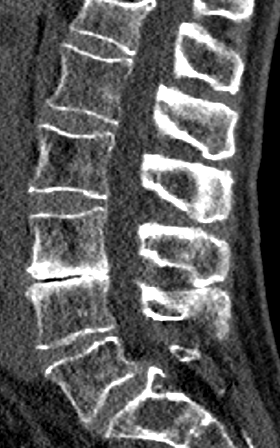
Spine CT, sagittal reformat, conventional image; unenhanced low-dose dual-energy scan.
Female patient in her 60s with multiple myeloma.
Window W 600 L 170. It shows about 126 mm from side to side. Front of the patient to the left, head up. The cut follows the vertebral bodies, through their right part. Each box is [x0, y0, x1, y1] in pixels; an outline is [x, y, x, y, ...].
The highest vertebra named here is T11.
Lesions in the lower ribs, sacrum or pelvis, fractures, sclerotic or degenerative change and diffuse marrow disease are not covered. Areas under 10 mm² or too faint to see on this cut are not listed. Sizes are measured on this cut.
Vertebrae in view: T11 to L5.
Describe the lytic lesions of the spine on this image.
- Lytic lesion, 22 x 12 mm, at [49, 133, 75, 180].
- Lytic lesion, 10 x 6 mm, at [176, 175, 189, 196].
- Lytic lesion, 10 x 6 mm, at [60, 220, 76, 236].
- Lytic lesion, 6 x 3 mm, at [69, 242, 75, 254].
- Lytic lesion, 5 x 4 mm, at [207, 251, 217, 261].